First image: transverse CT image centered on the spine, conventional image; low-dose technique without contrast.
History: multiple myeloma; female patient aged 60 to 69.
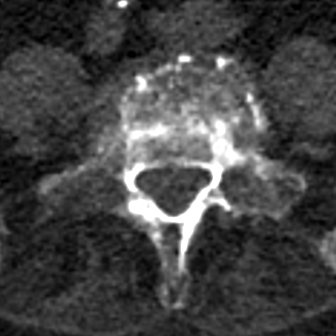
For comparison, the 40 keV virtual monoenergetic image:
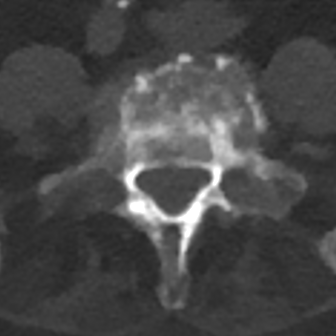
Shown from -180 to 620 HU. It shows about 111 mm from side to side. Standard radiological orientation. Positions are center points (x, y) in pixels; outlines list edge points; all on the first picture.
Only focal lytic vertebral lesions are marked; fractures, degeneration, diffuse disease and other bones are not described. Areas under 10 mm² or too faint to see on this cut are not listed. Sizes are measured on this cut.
Lumbar spine.
The slice cuts parts of L4 and L5.
Lesions:
Osteolytic lesion, 8 x 5 mm, at center (233, 181).
Summary: one osteolytic lesion.